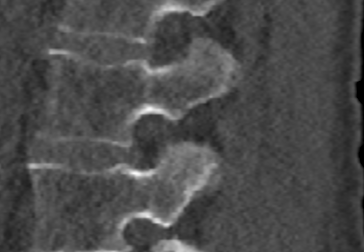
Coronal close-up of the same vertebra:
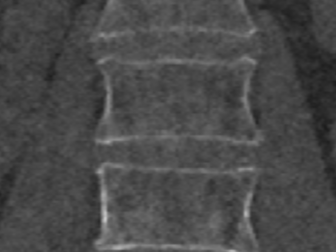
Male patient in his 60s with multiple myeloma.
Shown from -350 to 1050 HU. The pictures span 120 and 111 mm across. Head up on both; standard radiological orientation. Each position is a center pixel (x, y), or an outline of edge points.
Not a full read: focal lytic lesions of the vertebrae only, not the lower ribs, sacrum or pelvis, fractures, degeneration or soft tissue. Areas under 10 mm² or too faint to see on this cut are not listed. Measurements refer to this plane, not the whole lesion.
Spine CT, one level in sagittal and coronal reformats, standard (polyenergetic) image; low-dose technique without contrast.
The pictures show the lumbar spine.
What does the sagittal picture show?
26 mm focal lytic lesion, outline (68, 65) (74, 68) (72, 75) (81, 81) (81, 88) (84, 92) (90, 92) (94, 88) (92, 84) (86, 82) (89, 77) (94, 78) (105, 90) (131, 92) (108, 93) (103, 97) (103, 103) (112, 105) (116, 114) (113, 119) (106, 122) (108, 126) (106, 133) (94, 134) (89, 120) (81, 113) (83, 109) (79, 106) (75, 108) (69, 106) (68, 104) (72, 103) (89, 109) (93, 102) (90, 97) (74, 96) (75, 92) (62, 76) (63, 69); mean about 0 HU.
26 mm focal lytic lesion, outline (92, 184) (110, 185) (119, 193) (115, 197) (117, 200) (127, 201) (130, 205) (139, 207) (134, 211) (118, 212) (116, 215) (106, 209) (94, 219) (100, 227) (97, 233) (93, 233) (87, 224) (84, 229) (80, 224) (89, 222) (89, 219) (81, 213) (86, 209) (85, 203) (81, 203) (77, 208) (78, 211) (74, 213) (59, 211) (67, 205) (76, 203) (74, 200) (82, 192) (78, 186); mean about 10 HU.
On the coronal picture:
- 15 mm focal lytic lesion, outline (113, 92) (133, 92) (134, 101) (127, 103) (128, 107) (134, 111) (132, 117) (135, 121) (130, 130) (131, 134) (122, 134) (121, 126) (115, 121); mean about 20 HU.
- 20 mm focal lytic lesion, outline (229, 78) (232, 78) (234, 83) (239, 83) (240, 87) (238, 97) (240, 108) (236, 112) (235, 136) (216, 132) (223, 126) (221, 115) (225, 111) (222, 106) (226, 101) (222, 96) (208, 96) (205, 92) (207, 85) (214, 79) (215, 89) (226, 89) (229, 85) (227, 82); mean about -10 HU.
- 17 mm focal lytic lesion, outline (227, 183) (240, 187) (237, 192) (240, 196) (238, 200) (240, 217) (232, 233) (227, 231) (227, 224) (231, 219) (224, 215) (224, 207) (218, 201) (218, 197) (226, 191) (223, 185); mean about 10 HU.
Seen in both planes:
Sagittal center (96, 100) matches coronal center (222, 107); AP 23 mm, transverse 12 mm, craniocaudal 23 mm.
The lesion at center (99, 208) (sagittal) is the one at center (229, 208) (coronal): 27 mm front to back, 7 mm side to side, 17 mm tall.